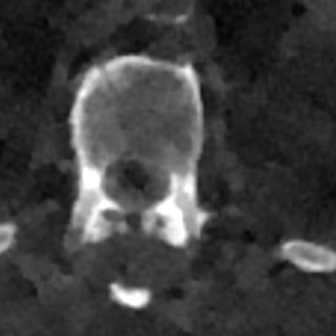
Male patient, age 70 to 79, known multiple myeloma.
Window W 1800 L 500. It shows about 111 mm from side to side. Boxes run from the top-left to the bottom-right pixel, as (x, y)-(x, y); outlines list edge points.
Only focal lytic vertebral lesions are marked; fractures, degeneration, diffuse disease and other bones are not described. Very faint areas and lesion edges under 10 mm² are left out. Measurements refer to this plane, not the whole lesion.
Axial CT of the spine, zoomed in, virtual monoenergetic reconstruction at 40 keV; low-dose, no contrast.
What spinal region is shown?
Region: thoracic and lumbar spine.
Levels in the slice: T12 and L1.
Vertebra: (64, 56)-(208, 253).
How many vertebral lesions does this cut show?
No focal lytic lesion is marked on this image.